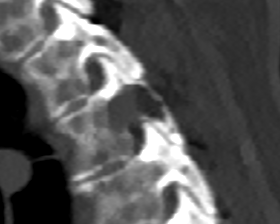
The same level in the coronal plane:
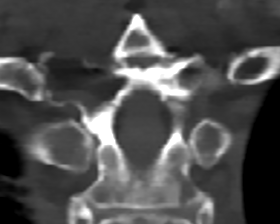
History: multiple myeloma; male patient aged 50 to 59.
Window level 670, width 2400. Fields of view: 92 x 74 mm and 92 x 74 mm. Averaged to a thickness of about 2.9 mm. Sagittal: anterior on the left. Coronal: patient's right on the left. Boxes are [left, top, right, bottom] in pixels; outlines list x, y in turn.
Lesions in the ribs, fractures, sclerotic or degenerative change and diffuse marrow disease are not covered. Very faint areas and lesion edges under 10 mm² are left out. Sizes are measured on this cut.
Sagittal and coronal CT close-ups of one vertebra, monoenergetic 40 keV image; unenhanced low-dose dual-energy scan.
Region: thoracic spine.
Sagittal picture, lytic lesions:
| Finding | Size | Location |
|---|---|---|
| focal lytic lesion | partly visible | outline [2, 0, 7, 2, 26, 0, 23, 12, 8, 13, 3, 20, 3, 28, 8, 30, 8, 34, 20, 40, 20, 45, 9, 51, 5, 49, 1, 40, 0, 2] |
| focal lytic lesion | 6 x 5 mm | [56, 83, 72, 101] |
| focal lytic lesion | 5 x 4 mm | [94, 152, 107, 163] |
| focal lytic lesion | 11 x 6 mm | [137, 90, 160, 117] |
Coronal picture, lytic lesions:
| Finding | Size | Location |
|---|---|---|
| focal lytic lesion | 11 x 5 mm | [96, 77, 125, 100] |
| focal lytic lesion | 5 x 4 mm | [95, 190, 109, 202] |
| focal lytic lesion | 7 x 4 mm | [181, 182, 192, 202] |
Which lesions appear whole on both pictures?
Sagittal [137, 90, 160, 117] matches coronal [96, 77, 125, 100]; AP 8 mm, transverse 10 mm, craniocaudal 9 mm.